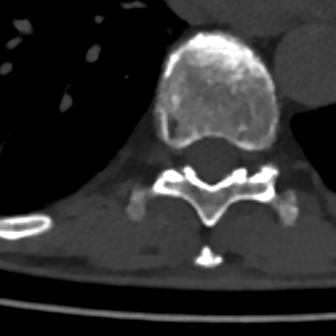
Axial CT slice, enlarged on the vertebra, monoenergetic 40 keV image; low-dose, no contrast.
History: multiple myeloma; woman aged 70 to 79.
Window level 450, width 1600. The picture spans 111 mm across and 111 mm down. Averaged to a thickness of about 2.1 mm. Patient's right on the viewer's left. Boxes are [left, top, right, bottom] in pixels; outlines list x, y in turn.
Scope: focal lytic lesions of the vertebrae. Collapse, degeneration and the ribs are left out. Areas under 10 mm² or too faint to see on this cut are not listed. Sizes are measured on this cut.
Region: thoracic spine.
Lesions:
Osteolytic lesion, 6 mm, at [168, 118, 178, 136].
Total: one osteolytic lesion.